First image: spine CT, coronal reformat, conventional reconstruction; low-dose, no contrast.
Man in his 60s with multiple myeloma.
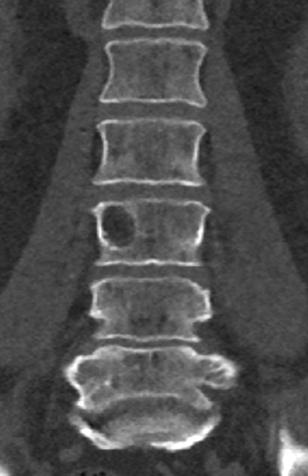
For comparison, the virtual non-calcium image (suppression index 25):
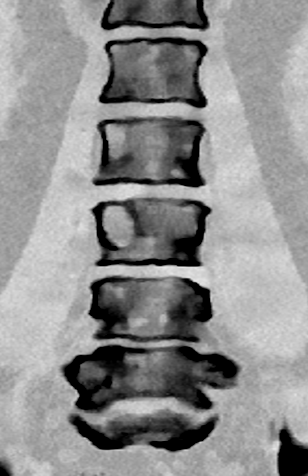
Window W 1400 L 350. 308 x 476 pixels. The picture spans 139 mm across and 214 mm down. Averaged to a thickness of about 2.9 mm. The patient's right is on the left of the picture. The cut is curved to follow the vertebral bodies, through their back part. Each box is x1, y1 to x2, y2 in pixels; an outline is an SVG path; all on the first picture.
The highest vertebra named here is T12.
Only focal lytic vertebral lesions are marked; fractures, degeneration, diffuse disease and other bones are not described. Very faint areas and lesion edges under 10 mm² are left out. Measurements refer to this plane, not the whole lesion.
Levels shown: T12 to L5.
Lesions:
Lytic lesion, 19 mm, at x1=104 y1=207 x2=133 y2=246; about -60 HU inside. 5 mm lytic lesion, at x1=114 y1=288 x2=122 y2=297. 8 mm lytic lesion, at x1=132 y1=318 x2=149 y2=325.
In all, three lytic lesions on this image. The largest measures 19 mm.